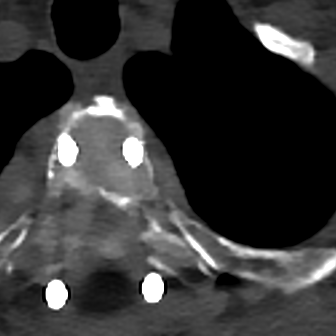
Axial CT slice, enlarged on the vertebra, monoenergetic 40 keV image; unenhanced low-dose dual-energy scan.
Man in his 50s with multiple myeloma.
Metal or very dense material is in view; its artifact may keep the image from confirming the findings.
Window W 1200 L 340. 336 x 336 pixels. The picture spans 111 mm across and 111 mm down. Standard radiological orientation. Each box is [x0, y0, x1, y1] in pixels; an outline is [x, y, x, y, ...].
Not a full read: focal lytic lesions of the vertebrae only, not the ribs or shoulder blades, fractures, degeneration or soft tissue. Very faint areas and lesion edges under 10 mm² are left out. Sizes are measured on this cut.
Thoracic spine.
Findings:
No lytic lesion was outlined on this cut.